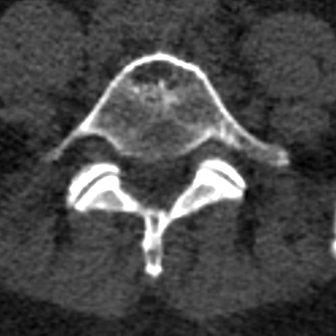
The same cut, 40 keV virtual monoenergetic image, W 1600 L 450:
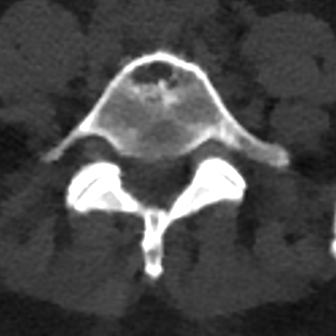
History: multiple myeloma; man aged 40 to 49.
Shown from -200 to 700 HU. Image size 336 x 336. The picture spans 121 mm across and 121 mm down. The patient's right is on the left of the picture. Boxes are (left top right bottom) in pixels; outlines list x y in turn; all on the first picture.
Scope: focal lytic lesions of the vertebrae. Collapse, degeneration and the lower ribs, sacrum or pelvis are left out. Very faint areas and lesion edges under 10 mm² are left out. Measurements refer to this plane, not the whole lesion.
First image: transverse CT image centered on the spine, conventional image; low-dose technique without contrast.
Lumbar spine.
The vertebra's cross-section is at (49 52 287 276).
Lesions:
[{"label": "lytic lesion", "size": "16 by 8 mm", "location": "(132 63 176 86)", "density": "attenuation near -10 HU"}]